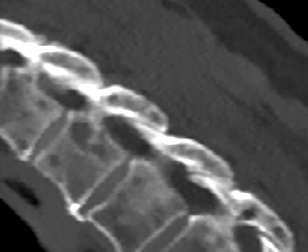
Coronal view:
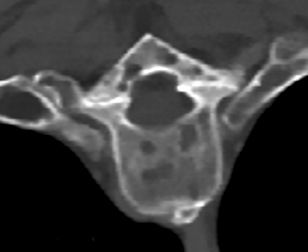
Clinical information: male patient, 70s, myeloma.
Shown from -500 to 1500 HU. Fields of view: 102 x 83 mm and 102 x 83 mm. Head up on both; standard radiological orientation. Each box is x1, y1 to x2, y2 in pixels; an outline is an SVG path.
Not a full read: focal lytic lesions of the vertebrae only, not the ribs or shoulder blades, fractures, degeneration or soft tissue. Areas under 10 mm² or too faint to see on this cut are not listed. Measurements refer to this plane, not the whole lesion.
Sagittal and coronal CT close-ups of one vertebra, 40 keV virtual monoenergetic image; low-dose, no contrast.
Cervical and thoracic spine.
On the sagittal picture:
[{"label": "focal osteolytic lesion", "size": "16 x 8 mm", "location": "outline M80 121L86 122L90 129V137L86 142L89 147L100 144L101 136L105 138L104 158L101 159L92 151L82 150L71 137V125Z"},
{"label": "focal osteolytic lesion", "size": "partly visible", "location": "outline M117 209L120 211L116 222L126 225L135 238L134 245L128 251L114 235L111 226L101 221Z"},
{"label": "focal osteolytic lesion", "size": "partly visible", "location": "x1=192 y1=241 x2=206 y2=251"}]
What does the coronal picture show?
[{"label": "focal osteolytic lesion", "size": "5 x 4 mm", "location": "x1=139 y1=141 x2=154 y2=154"},
{"label": "focal osteolytic lesion", "size": "11 x 6 mm", "location": "x1=142 y1=161 x2=172 y2=183"},
{"label": "focal osteolytic lesion", "size": "10 x 6 mm", "location": "x1=178 y1=123 x2=197 y2=151"},
{"label": "focal osteolytic lesion", "size": "6 x 3 mm", "location": "x1=198 y1=112 x2=207 y2=129"}]
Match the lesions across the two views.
The lesion at x1=70 y1=121 x2=105 y2=159 (sagittal) is the one at x1=178 y1=123 x2=197 y2=151 (coronal).